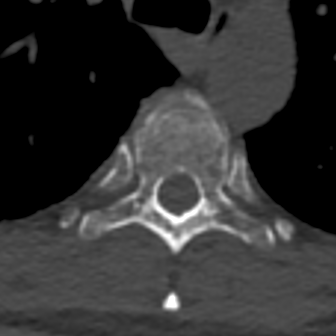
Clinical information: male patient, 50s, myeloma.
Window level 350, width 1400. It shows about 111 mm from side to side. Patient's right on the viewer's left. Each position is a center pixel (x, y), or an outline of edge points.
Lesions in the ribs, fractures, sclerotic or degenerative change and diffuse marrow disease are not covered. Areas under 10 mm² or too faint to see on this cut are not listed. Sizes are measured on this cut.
Transverse CT image centered on the spine, conventional image; unenhanced low-dose dual-energy scan.
The slice lies in the thoracic spine.
The slice passes through T5.
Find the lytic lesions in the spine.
| Label | Size on this cut | Position |
|---|---|---|
| focal osteolytic lesion | 5 x 3 mm | center (212, 171) |